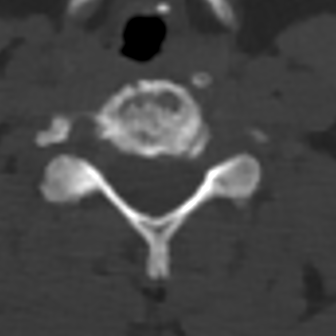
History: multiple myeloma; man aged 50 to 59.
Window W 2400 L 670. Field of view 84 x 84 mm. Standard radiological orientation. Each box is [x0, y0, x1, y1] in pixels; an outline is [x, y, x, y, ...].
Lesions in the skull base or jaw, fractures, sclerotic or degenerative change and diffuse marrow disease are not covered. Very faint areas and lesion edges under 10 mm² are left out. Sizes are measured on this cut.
Transverse CT image centered on the spine, 40 keV virtual monoenergetic image; unenhanced low-dose dual-energy scan.
The slice lies in the cervical spine.
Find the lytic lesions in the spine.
7 x 3 mm lytic lesion, at [119, 96, 141, 113]. Lytic lesion, 7 x 4 mm, at [154, 92, 180, 110].
In all, two lytic lesions on this image.